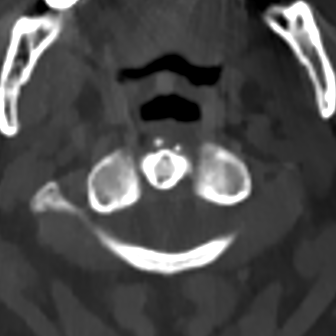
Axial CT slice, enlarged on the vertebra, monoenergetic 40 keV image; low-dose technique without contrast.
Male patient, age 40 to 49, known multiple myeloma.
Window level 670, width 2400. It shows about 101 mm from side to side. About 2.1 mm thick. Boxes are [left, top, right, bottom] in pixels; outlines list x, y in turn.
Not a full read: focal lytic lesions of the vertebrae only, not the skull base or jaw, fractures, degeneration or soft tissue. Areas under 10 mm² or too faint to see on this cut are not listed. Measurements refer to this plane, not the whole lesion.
Levels in the slice: C1 and C2.
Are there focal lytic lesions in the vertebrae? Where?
No lytic lesion is recorded on this cut.